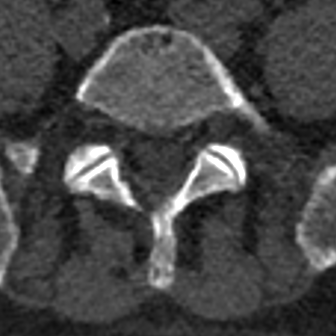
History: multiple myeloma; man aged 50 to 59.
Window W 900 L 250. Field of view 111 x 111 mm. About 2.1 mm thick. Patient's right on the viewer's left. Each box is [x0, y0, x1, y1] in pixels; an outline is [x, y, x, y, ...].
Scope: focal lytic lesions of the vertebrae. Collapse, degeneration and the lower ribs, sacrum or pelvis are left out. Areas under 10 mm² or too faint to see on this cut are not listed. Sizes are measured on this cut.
Axial CT of the spine, zoomed in, conventional reconstruction; low-dose, no contrast.
Lumbar spine.
The vertebra's cross-section is at [74, 25, 262, 287].
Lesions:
[{"label": "osteolytic lesion", "size": "6 x 3 mm", "location": "in 2 parts (size of the first), [142, 34, 152, 52] and [159, 34, 170, 45]"}]